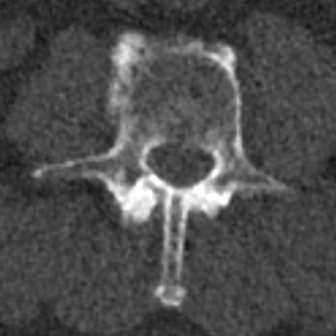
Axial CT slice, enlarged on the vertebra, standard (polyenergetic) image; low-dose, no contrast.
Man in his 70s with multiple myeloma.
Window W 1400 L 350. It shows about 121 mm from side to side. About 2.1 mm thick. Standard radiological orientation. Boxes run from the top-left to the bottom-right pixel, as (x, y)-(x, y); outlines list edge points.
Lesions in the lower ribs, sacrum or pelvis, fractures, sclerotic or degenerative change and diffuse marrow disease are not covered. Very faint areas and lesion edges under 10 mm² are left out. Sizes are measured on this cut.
Region: lumbar spine.
Levels in the slice: L2 and L3.
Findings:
No focal lytic lesion is marked on this image.